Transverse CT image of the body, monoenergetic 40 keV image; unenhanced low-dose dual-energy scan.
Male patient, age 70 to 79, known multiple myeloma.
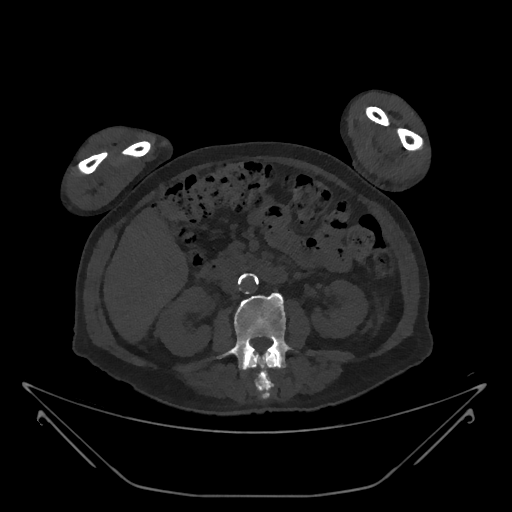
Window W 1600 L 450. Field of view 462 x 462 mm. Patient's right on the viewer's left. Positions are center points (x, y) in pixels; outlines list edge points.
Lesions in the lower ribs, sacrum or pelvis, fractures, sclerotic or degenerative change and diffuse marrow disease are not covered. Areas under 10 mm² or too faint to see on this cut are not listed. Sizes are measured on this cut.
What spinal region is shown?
Lumbar spine.
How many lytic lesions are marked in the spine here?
No lytic lesion is recorded on this cut.